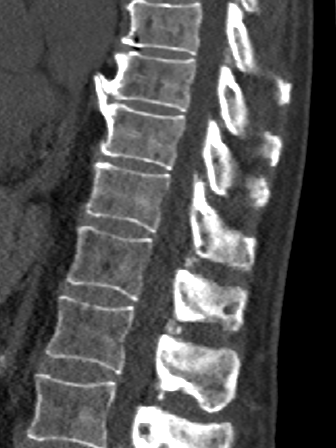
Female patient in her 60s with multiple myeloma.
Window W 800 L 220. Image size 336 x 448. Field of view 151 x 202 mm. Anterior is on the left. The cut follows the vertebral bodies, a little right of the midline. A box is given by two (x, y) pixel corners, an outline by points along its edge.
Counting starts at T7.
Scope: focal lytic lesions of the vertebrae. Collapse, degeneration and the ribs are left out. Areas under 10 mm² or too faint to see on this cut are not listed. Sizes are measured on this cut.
Spine CT, sagittal reformat, conventional image; unenhanced low-dose dual-energy scan.
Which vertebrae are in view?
The image shows T7 to L2.
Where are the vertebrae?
T7: (240, 0)-(257, 11); T8: (123, 0)-(290, 103); T9: (98, 52)-(282, 164); T10: (96, 78)-(268, 206); T11: (86, 162)-(255, 269); T12: (67, 225)-(247, 330); L1: (46, 297)-(238, 411); L2: (27, 375)-(232, 447)
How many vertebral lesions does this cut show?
Two lytic lesions.
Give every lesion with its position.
6 by 2 mm lytic lesion, at (146, 16)-(151, 27).
6 by 4 mm lytic lesion, at (137, 62)-(145, 74).